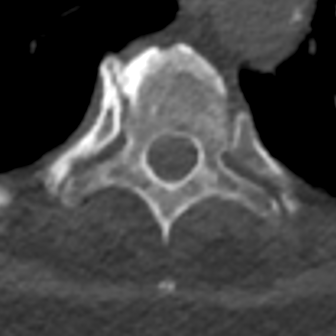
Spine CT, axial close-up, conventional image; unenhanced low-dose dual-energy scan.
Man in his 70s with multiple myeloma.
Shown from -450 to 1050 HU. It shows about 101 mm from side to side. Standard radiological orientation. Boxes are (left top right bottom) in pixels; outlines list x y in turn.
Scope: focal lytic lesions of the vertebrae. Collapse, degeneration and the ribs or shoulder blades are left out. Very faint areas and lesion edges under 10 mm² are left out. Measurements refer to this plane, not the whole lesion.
The slice lies in the thoracic spine.
Vertebra: (61 83 278 287).
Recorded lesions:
No focal lytic lesion is marked on this image.